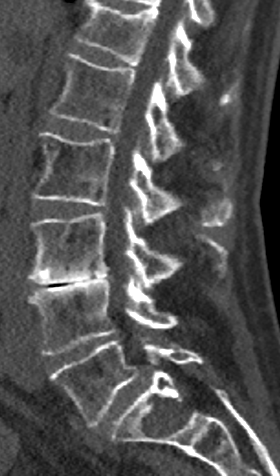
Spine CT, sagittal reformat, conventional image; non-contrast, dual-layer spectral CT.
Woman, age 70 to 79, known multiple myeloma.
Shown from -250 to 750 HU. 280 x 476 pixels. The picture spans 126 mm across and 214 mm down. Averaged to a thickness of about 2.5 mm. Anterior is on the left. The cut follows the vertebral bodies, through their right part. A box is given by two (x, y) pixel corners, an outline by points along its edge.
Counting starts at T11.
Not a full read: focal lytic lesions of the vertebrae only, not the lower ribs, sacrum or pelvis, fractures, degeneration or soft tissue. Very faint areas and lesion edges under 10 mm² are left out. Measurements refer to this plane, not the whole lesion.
Levels shown: T11 to L5.
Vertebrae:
T11: (133, 0)-(214, 27)
T12: (75, 0)-(237, 103)
L1: (50, 53)-(182, 161)
L2: (33, 132)-(232, 225)
L3: (30, 209)-(223, 294)
L4: (30, 280)-(177, 354)
L5: (52, 342)-(201, 425)
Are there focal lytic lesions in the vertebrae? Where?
Lytic lesion, 14 x 8 mm, at (53, 144)-(73, 172).
Lytic lesion, 14 x 10 mm, outline (74, 224) (78, 225) (75, 230) (75, 234) (78, 237) (88, 229) (94, 230) (96, 233) (94, 235) (94, 243) (83, 243) (78, 237) (74, 240) (73, 245) (67, 243) (66, 240) (72, 231) (72, 225).
Lytic lesion, 8 x 4 mm, at (74, 294)-(82, 311).
Lytic lesion, 7 x 3 mm, at (71, 379)-(84, 389).
Lytic lesion, 6 x 3 mm, at (94, 363)-(101, 373).